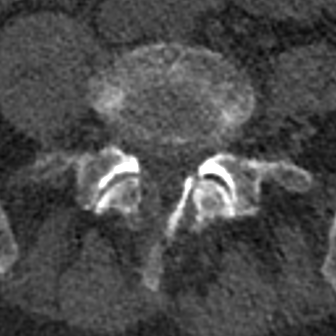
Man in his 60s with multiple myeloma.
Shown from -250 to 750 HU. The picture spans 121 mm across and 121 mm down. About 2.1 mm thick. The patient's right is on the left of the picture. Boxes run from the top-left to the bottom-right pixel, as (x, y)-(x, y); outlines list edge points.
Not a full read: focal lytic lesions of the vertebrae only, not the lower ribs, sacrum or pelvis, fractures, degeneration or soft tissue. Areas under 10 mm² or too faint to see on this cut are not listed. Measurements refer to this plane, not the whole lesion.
Axial CT of the spine, zoomed in, conventional reconstruction; unenhanced low-dose dual-energy scan.
Lumbar spine.
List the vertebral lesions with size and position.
No focal lytic lesion is marked on this image.